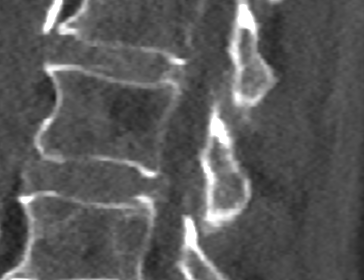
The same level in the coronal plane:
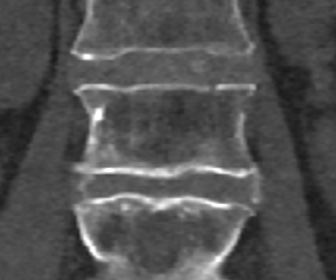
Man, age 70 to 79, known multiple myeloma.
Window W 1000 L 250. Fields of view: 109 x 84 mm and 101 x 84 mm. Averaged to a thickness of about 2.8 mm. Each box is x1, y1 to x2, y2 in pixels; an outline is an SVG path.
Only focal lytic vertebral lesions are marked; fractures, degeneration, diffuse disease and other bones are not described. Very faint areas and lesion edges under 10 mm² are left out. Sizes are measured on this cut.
Two enlarged CT reformats of a vertebra, sagittal then coronal, conventional image; low-dose technique without contrast.
The pictures show the lumbar spine.
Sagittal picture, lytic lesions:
[{"label": "osteolytic lesion", "size": "1.3 x 0.6 cm", "location": "outline M113 106L120 107L125 113L143 111L149 115V127L145 131L128 129L110 117V109Z", "density": "mean about -30 HU"}]
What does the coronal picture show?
[{"label": "osteolytic lesion", "size": "0.9 x 0.6 cm", "location": "outline M173 112H181L198 124L191 131H173L168 123Z", "density": "mean about -30 HU"},
{"label": "osteolytic lesion", "size": "1.5 x 1.1 cm", "location": "outline M169 210H172L183 224L180 231L182 241L178 245H154L145 240L137 226V221L143 213L156 214Z", "density": "mean about 30 HU"}]
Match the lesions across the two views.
The lesion at x1=110 y1=106 x2=149 y2=131 (sagittal) is the one at x1=168 y1=112 x2=198 y2=132 (coronal): 12 mm front to back, 9 mm side to side, 8 mm tall.